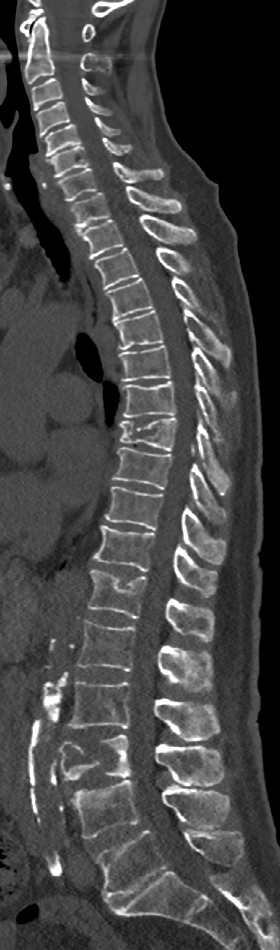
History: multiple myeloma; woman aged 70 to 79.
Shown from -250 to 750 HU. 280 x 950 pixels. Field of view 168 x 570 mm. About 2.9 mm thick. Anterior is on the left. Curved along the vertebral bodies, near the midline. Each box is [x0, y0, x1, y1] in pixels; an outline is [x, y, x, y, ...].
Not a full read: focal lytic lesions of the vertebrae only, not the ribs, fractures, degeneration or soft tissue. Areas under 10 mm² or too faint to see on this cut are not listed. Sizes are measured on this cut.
Spine CT, sagittal reformat, conventional reconstruction; unenhanced low-dose dual-energy scan.
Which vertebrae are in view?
Levels shown: C1 to L5.
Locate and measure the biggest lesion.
33 x 17 mm lytic lesion, outline [77, 741, 97, 741, 100, 744, 104, 744, 117, 756, 112, 763, 114, 766, 112, 768, 95, 768, 101, 765, 101, 761, 99, 758, 94, 758, 89, 763, 71, 764, 68, 769, 66, 769, 64, 763, 66, 759, 71, 759, 68, 755, 69, 750, 65, 748, 66, 745, 81, 756, 87, 755, 85, 747, 79, 745]; about 40 HU inside.
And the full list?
- 6 x 4 mm lytic lesion, at [35, 87, 44, 93].
- 4 x 3 mm lytic lesion, at [58, 132, 62, 138].
- 7 x 5 mm lytic lesion, at [74, 153, 84, 161].
- 8 x 5 mm lytic lesion, at [74, 180, 86, 188].
- 8 x 5 mm lytic lesion, at [85, 205, 96, 214].
- 6 x 3 mm lytic lesion, at [131, 335, 139, 340].
- 16 x 6 mm lytic lesion, at [188, 319, 205, 338]; about 40 HU inside.
- 10 x 6 mm lytic lesion, at [159, 388, 170, 402].
- 17 x 7 mm lytic lesion, at [130, 427, 156, 440]; about 50 HU inside.
- 7 x 3 mm lytic lesion, at [128, 452, 133, 462].
- 10 x 8 mm lytic lesion, at [141, 456, 156, 469]; about 60 HU inside.
- 8 x 6 mm lytic lesion, at [102, 547, 112, 559].
- 5 x 4 mm lytic lesion, at [113, 539, 120, 545].
- 12 x 7 mm lytic lesion, at [97, 589, 110, 604]; about 30 HU inside.
- 8 x 5 mm lytic lesion, at [198, 618, 206, 629].
- 12 x 5 mm lytic lesion, at [116, 702, 125, 719]; about 30 HU inside.
- 33 x 17 mm lytic lesion, outline [77, 741, 97, 741, 100, 744, 104, 744, 117, 756, 112, 763, 114, 766, 112, 768, 95, 768, 101, 765, 101, 761, 99, 758, 94, 758, 89, 763, 71, 764, 68, 769, 66, 769, 64, 763, 66, 759, 71, 759, 68, 755, 69, 750, 65, 748, 66, 745, 81, 756, 87, 755, 85, 747, 79, 745]; about 40 HU inside.
- 17 x 12 mm lytic lesion, at [177, 752, 201, 773]; about 60 HU inside.